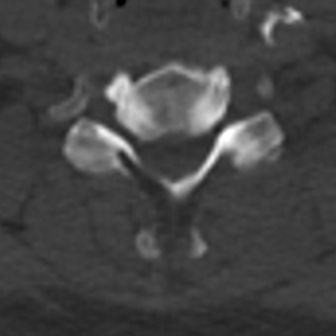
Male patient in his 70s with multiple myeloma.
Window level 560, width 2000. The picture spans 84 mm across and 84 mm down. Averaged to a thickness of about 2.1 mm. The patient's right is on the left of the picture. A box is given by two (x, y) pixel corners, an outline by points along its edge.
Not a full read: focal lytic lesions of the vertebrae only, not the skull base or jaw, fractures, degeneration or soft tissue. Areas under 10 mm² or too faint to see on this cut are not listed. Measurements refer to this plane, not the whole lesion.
Spine CT, axial close-up, conventional reconstruction; non-contrast, dual-layer spectral CT.
Region: cervical spine.
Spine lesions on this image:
No lytic lesion is recorded on this cut.